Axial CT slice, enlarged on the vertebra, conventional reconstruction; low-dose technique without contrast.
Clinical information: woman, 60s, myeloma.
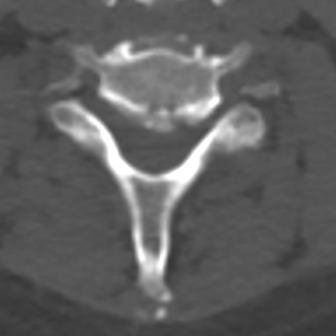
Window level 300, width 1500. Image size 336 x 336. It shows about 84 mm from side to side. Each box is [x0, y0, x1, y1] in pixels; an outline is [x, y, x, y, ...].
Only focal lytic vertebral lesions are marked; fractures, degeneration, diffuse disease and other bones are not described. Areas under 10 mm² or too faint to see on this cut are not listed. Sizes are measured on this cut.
Region: cervical spine.
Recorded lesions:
No focal lytic lesion is marked on this image.